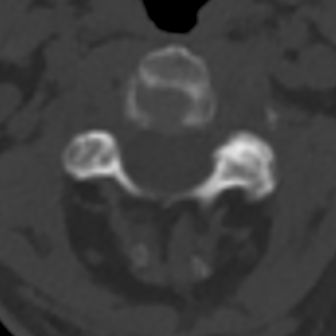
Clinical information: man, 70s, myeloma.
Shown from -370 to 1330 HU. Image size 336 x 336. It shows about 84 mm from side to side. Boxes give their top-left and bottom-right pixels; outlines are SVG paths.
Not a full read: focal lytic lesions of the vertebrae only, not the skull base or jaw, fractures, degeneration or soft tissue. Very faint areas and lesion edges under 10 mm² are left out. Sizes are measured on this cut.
Axial CT slice, enlarged on the vertebra, virtual monoenergetic reconstruction at 80 keV; low-dose, no contrast.
The slice cuts parts of C2 and C3.
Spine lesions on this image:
No lytic lesion is recorded on this cut.